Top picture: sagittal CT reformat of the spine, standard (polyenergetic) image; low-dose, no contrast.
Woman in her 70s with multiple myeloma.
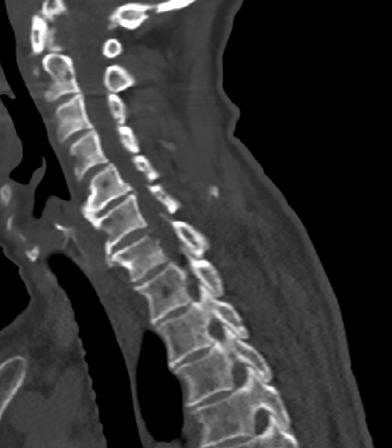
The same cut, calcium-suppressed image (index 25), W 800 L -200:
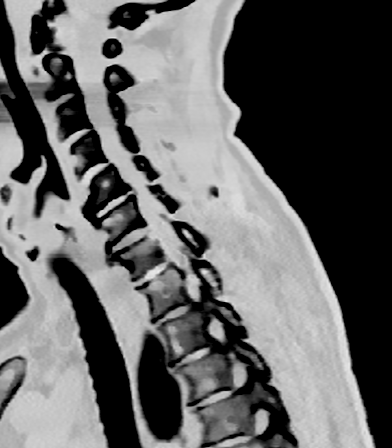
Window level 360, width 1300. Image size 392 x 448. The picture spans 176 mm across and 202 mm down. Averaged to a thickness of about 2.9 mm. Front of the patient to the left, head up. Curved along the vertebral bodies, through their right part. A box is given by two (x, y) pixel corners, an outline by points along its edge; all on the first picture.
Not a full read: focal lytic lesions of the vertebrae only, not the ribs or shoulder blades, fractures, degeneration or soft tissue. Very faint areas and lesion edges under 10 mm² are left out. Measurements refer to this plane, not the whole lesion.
Vertebrae in view: C1 to T5.
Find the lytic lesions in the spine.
0.5 x 0.4 cm focal lytic lesion, at (73, 156)-(82, 166). 0.6 x 0.4 cm focal lytic lesion, at (103, 218)-(113, 227). Focal lytic lesion, 1.1 x 0.6 cm, at (150, 281)-(173, 297); mean about 70 HU. Focal lytic lesion, 0.7 x 0.3 cm, at (171, 339)-(180, 353). Focal lytic lesion, 0.6 x 0.5 cm, at (201, 379)-(214, 389). 0.6 x 0.4 cm focal lytic lesion, at (223, 422)-(236, 430).
Summary: six focal lytic lesions. Largest: 1.1 x 0.6 cm.